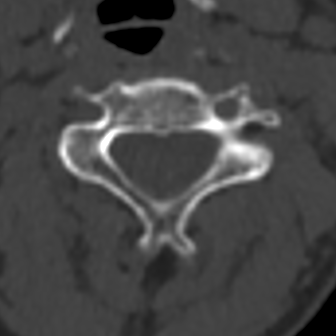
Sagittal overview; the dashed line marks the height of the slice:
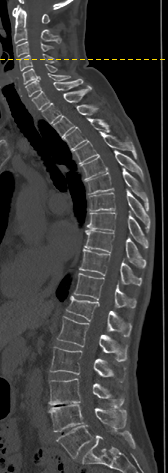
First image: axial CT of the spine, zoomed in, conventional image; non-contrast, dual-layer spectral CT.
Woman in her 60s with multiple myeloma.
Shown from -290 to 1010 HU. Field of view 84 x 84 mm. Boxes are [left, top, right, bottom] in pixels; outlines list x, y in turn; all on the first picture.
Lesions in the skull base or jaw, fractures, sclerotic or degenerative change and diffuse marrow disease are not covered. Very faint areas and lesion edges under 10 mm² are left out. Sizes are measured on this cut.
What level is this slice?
This is C4.
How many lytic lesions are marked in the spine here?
No lytic lesion was outlined on this cut.